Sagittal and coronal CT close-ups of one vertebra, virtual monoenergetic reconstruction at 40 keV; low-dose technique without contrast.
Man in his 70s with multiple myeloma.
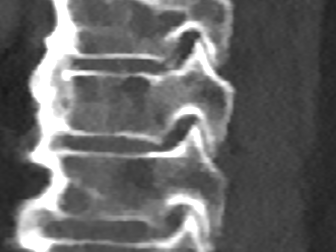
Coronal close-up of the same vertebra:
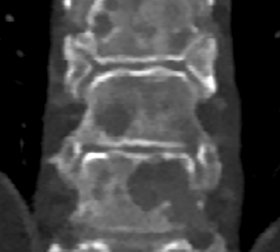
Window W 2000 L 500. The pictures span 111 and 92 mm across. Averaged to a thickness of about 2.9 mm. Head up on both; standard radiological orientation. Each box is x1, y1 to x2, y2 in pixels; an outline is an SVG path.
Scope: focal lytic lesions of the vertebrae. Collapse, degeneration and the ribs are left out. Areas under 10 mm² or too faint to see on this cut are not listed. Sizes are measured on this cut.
Thoracic spine.
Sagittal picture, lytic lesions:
Focal osteolytic lesion, 19 x 12 mm, at x1=129 y1=2 x2=184 y2=38. Focal osteolytic lesion, 8 x 4 mm, at x1=76 y1=77 x2=96 y2=94. 12 x 10 mm focal osteolytic lesion, outline M130 76L149 82L143 94V110L141 111L128 93L115 92V87L121 85Z. Focal osteolytic lesion, 11 x 4 mm, at x1=64 y1=157 x2=93 y2=173. Focal osteolytic lesion, 9 x 8 mm, at x1=64 y1=187 x2=87 y2=211. Focal osteolytic lesion, 15 x 10 mm, at x1=121 y1=159 x2=158 y2=196.
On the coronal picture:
8 x 6 mm focal osteolytic lesion, seen as 2 separate areas, of which the first was measured, x1=92 y1=15 x2=111 y2=35 and x1=106 y1=0 x2=117 y2=9. Focal osteolytic lesion, 5 x 3 mm, at x1=172 y1=38 x2=185 y2=46. Focal osteolytic lesion, 12 x 10 mm, at x1=94 y1=101 x2=129 y2=135. 25 x 19 mm focal osteolytic lesion, outline M160 159L177 160L182 165L188 189L197 199L194 217L189 223L168 219L164 211L170 202L166 199L157 198L146 209L136 202L138 197L133 191V177L142 164L155 165Z.
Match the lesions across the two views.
Sagittal x1=115 y1=76 x2=149 y2=111 matches coronal x1=94 y1=101 x2=129 y2=135; AP 11 mm, transverse 12 mm, craniocaudal 12 mm.